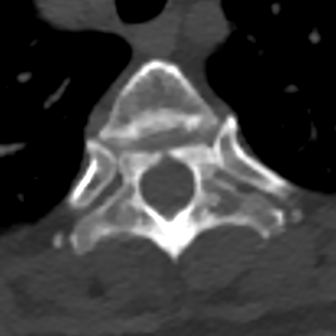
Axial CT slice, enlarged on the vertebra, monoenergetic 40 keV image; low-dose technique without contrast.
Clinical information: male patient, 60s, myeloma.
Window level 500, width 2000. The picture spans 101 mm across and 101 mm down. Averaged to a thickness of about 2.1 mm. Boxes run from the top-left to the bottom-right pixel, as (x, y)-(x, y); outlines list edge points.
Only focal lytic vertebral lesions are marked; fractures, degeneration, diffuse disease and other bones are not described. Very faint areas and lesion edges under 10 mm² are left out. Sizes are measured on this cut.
Thoracic spine.
The slice cuts parts of T3 and T4.
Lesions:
[{"label": "focal lytic lesion", "size": "19 by 10 mm", "location": "outline (156, 77) (167, 92) (176, 89) (186, 105) (198, 105) (199, 110) (194, 114) (187, 114) (178, 107) (140, 107) (139, 93) (150, 88)"}]